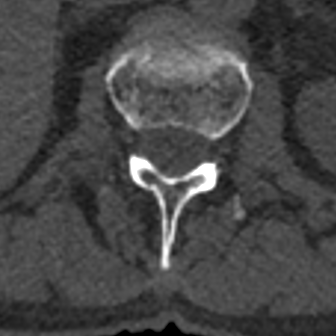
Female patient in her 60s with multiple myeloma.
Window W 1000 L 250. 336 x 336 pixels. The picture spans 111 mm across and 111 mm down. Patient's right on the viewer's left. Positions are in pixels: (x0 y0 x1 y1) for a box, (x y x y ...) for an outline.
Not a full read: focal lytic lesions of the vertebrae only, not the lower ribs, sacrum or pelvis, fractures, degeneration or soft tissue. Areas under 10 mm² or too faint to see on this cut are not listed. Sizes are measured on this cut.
Transverse CT image centered on the spine, standard (polyenergetic) image; non-contrast, dual-layer spectral CT.
The slice lies in the lumbar spine.
This is L1.
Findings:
| Finding | Size | Location |
|---|---|---|
| focal lytic lesion | 6 by 3 mm | (114 84 122 100) |
| focal lytic lesion | 4 by 3 mm | (157 87 168 97) |
| focal lytic lesion | 7 by 4 mm | (222 93 238 109) |